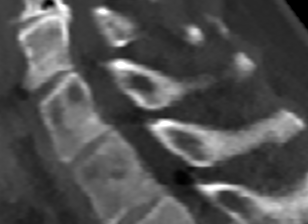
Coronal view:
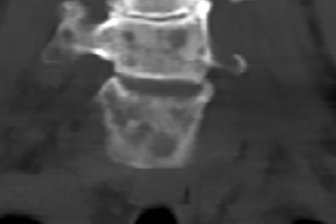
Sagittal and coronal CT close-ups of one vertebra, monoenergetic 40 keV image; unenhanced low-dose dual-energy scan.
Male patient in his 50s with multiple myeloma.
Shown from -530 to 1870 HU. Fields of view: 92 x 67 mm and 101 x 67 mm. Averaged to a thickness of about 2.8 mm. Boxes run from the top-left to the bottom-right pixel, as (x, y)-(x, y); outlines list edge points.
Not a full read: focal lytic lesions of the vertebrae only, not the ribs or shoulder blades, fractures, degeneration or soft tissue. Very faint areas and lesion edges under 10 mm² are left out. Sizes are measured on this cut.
Region: cervical and thoracic spine.
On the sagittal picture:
Focal osteolytic lesion, 5 x 3 mm, at (69, 87)-(80, 101).
Focal osteolytic lesion, 9 x 4 mm, outline (223, 191) (234, 195) (244, 205) (245, 210) (240, 212) (222, 203) (220, 193).
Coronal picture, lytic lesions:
- Focal osteolytic lesion, 5 x 4 mm, at (170, 31)-(184, 45).
- Focal osteolytic lesion, 6 x 4 mm, at (111, 109)-(132, 123).